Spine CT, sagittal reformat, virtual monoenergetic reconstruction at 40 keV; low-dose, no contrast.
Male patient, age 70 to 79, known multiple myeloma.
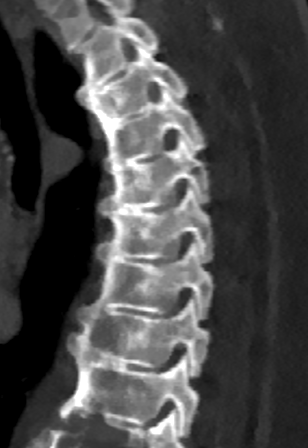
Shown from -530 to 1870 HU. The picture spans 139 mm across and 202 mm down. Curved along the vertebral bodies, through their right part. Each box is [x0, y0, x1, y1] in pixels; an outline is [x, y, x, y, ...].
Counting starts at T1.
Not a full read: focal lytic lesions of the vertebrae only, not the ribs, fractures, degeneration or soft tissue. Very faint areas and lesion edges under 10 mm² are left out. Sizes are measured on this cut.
Levels shown: T1 to T10.
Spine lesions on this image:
[{"label": "osteolytic lesion", "size": "16 by 12 mm", "location": "[91, 317, 116, 349]"},
{"label": "osteolytic lesion", "size": "9 by 6 mm", "location": "[100, 372, 116, 385]"},
{"label": "osteolytic lesion", "size": "partly visible", "location": "outline [88, 422, 105, 423, 125, 431, 131, 442, 139, 441, 142, 446, 146, 447, 59, 447, 59, 441, 69, 432, 70, 426, 83, 425]"}]